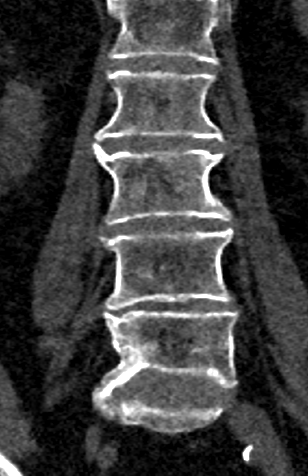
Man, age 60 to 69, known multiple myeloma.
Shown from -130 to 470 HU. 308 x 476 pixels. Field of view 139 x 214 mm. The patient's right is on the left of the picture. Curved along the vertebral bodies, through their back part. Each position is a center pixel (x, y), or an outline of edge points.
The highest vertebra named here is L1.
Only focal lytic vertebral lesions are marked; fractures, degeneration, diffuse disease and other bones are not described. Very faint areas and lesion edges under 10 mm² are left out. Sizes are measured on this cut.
Coronal CT reformat of the spine, conventional image; low-dose, no contrast.
Vertebrae in view: L1 to L5.
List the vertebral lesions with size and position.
Osteolytic lesion, partly shown, outline (128, 0) (159, 0) (161, 5) (164, 0) (206, 0) (211, 15) (204, 16) (200, 39) (193, 41) (192, 50) (183, 44) (173, 43) (171, 46) (169, 41) (167, 46) (154, 42) (144, 44) (134, 38) (135, 30) (127, 27) (131, 12) (131, 8) (127, 8); mean about 30 HU.
Summary: one osteolytic lesion.